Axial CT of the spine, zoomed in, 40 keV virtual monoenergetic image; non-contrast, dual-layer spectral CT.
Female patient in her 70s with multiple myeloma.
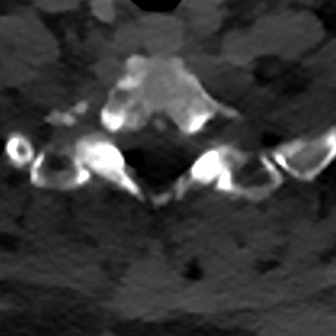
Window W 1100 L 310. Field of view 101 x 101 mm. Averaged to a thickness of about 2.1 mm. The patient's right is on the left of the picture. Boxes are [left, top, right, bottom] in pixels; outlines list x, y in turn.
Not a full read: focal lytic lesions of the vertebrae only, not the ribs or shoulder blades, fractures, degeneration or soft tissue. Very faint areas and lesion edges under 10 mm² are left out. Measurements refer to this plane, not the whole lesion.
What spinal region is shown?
Region: cervical and thoracic spine.
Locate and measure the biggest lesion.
Focal lytic lesion, 5 x 4 mm, at [115, 90, 127, 102].